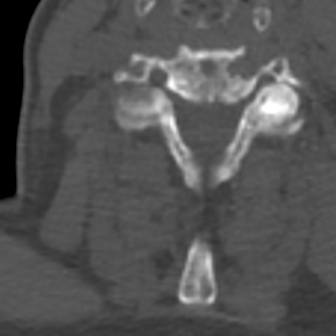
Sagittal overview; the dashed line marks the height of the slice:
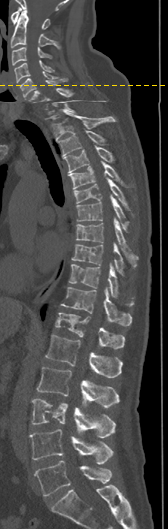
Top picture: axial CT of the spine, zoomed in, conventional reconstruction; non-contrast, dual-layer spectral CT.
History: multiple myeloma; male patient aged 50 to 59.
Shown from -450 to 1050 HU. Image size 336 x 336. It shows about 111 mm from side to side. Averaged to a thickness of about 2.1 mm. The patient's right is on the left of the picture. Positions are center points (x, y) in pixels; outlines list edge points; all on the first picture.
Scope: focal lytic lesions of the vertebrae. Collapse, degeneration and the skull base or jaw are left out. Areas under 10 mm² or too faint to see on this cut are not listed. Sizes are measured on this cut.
Levels in the slice: C5, C6 and C7.
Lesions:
| Finding | Size | Location |
|---|---|---|
| focal osteolytic lesion | 6 mm | center (208, 67) |
| focal osteolytic lesion | 10 mm | outline (239, 58) (243, 58) (254, 67) (255, 73) (248, 77) (230, 74) (227, 67) |